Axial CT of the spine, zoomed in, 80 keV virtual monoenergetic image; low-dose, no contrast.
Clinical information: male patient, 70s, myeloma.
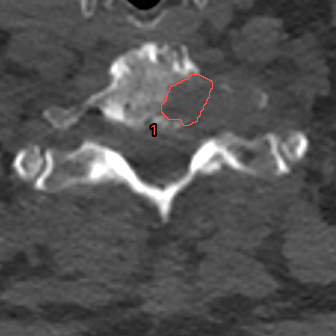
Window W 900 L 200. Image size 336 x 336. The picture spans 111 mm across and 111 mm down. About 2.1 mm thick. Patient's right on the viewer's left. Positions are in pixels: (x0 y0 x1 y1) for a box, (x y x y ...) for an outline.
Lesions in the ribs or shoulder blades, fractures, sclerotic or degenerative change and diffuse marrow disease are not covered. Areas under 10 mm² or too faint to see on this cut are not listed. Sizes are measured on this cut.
Cervical and thoracic spine.
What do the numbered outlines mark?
1. 19 mm lytic lesion, at (162 75 211 124).